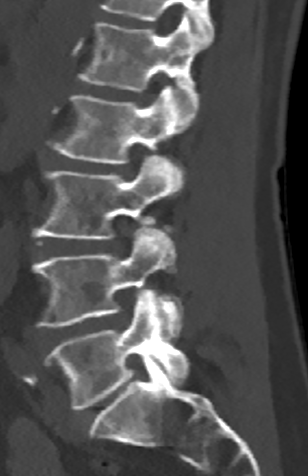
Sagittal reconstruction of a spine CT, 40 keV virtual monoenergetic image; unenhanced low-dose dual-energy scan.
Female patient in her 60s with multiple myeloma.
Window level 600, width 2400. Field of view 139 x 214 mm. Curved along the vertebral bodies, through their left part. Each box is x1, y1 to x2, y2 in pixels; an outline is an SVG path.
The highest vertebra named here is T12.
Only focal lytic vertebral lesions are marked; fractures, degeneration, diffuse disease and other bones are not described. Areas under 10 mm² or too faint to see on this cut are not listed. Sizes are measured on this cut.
The image shows T12 to L5.
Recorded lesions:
- 19 by 13 mm osteolytic lesion, outline M99 193L102 194L100 198L107 203L106 207H98L93 210L96 214H100V226L97 229L88 232L90 225L87 220H83L81 228H78L77 226L83 213L78 205L84 197H87L89 201L95 200Z.
- 11 by 9 mm osteolytic lesion, at x1=82 y1=282 x2=103 y2=304.
- 7 by 2 mm osteolytic lesion, at x1=84 y1=347 x2=89 y2=361.